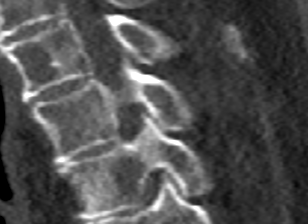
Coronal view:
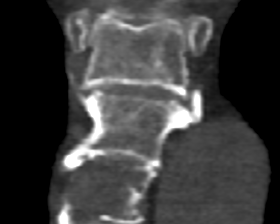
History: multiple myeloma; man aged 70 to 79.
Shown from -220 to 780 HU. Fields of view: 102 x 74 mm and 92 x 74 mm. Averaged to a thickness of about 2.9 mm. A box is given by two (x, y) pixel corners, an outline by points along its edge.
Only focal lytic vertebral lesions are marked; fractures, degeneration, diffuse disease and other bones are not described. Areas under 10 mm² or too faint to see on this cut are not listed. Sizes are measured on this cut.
Two enlarged CT reformats of a vertebra, sagittal then coronal, standard (polyenergetic) image; unenhanced low-dose dual-energy scan.
Thoracic spine.
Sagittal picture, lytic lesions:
| Label | Size on this cut | Position |
|---|---|---|
| lytic lesion | partly visible | (43, 0)-(57, 13) |
| lytic lesion | 14 x 9 mm | (20, 45)-(56, 84) |
| lytic lesion | 7 x 5 mm | (52, 31)-(69, 50) |
| lytic lesion | 18 x 11 mm | outline (58, 104) (77, 111) (72, 119) (72, 125) (80, 131) (81, 137) (76, 140) (78, 145) (73, 150) (64, 150) (58, 132) (59, 126) (40, 112) (42, 107) |
| lytic lesion | 13 x 9 mm | (114, 156)-(143, 195) |
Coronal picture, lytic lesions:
| Label | Size on this cut | Position |
|---|---|---|
| lytic lesion | 7 x 4 mm | (133, 35)-(152, 47) |
| lytic lesion | 9 x 4 mm | (165, 39)-(178, 67) |
| lytic lesion | 16 x 10 mm | (124, 111)-(161, 156) |
| lytic lesion | 26 x 17 mm | outline (103, 161) (128, 161) (134, 173) (143, 172) (146, 175) (137, 187) (129, 189) (129, 198) (121, 208) (122, 212) (79, 212) (74, 197) (79, 170) (85, 164) |
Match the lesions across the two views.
The lesion at (52, 31)-(69, 50) (sagittal) is the one at (133, 35)-(152, 47) (coronal): 6 mm front to back, 6 mm side to side, 6 mm tall.
Sagittal (40, 104)-(81, 151) matches coronal (124, 111)-(161, 156); AP 14 mm, transverse 12 mm, craniocaudal 16 mm.